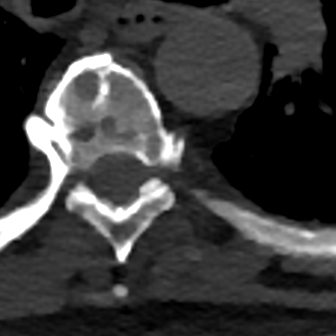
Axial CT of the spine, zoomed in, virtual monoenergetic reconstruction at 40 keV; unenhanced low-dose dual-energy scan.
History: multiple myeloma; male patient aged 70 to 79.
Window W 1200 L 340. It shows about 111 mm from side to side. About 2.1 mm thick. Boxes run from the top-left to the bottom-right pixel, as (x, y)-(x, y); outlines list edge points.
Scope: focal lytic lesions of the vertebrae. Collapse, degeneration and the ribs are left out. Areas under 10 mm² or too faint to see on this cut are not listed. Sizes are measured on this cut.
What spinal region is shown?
Thoracic spine.
Level: T6.
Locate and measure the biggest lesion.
1.0 x 0.7 cm lytic lesion, outline (85, 71) (92, 71) (97, 75) (97, 93) (92, 100) (79, 97) (75, 90) (75, 78).
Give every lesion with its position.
- 0.8 x 0.5 cm lytic lesion, at (73, 124)-(94, 141).
- 1.0 x 0.7 cm lytic lesion, outline (85, 71) (92, 71) (97, 75) (97, 93) (92, 100) (79, 97) (75, 90) (75, 78).
- 0.6 x 0.5 cm lytic lesion, at (101, 116)-(115, 132).